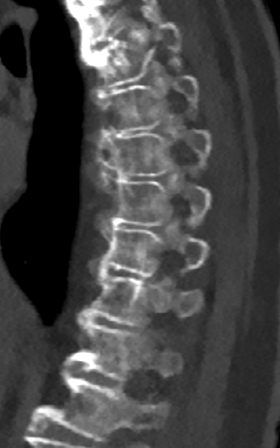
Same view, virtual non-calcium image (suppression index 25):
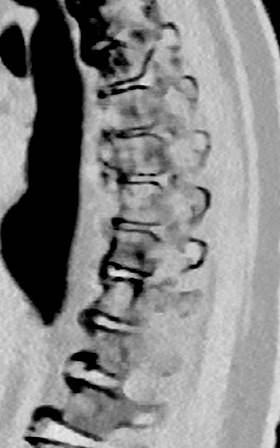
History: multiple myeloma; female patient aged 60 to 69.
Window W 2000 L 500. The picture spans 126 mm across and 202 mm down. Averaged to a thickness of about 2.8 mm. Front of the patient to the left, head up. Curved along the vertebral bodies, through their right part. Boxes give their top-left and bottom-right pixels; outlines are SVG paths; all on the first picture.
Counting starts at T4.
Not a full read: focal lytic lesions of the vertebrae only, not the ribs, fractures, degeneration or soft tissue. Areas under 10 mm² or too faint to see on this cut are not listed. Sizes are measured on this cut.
Top picture: sagittal CT reformat of the spine, 40 keV virtual monoenergetic image; non-contrast, dual-layer spectral CT.
Levels shown: T4 to L1.
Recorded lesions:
| Finding | Size | Location |
|---|---|---|
| focal osteolytic lesion | 6 by 4 mm | x1=128 y1=197 x2=141 y2=206 |